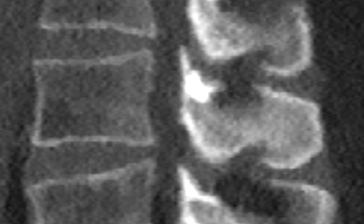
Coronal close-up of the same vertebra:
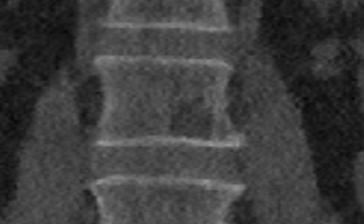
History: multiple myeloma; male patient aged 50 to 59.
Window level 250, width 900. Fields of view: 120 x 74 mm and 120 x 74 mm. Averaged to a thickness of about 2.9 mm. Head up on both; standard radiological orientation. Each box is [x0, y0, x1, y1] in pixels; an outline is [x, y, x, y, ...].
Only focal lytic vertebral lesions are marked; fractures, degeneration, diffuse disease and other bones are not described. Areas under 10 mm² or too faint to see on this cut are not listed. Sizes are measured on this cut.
Two enlarged CT reformats of a vertebra, sagittal then coronal, 80 keV virtual monoenergetic image; low-dose, no contrast.
Region: lumbar spine.
Centered on L2. Neighbors in view: L1 and L3.
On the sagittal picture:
- Lytic lesion, 14 by 9 mm, outline [48, 98, 62, 99, 70, 114, 63, 128, 64, 133, 59, 137, 41, 135, 43, 112].
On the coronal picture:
Lytic lesion, 16 by 14 mm, outline [197, 97, 203, 100, 200, 108, 211, 112, 214, 120, 211, 134, 207, 138, 172, 134, 169, 127, 171, 106, 181, 99, 192, 100].
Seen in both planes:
Sagittal [41, 98, 70, 137] matches coronal [169, 97, 214, 138]; AP 10 mm, transverse 15 mm, craniocaudal 14 mm.